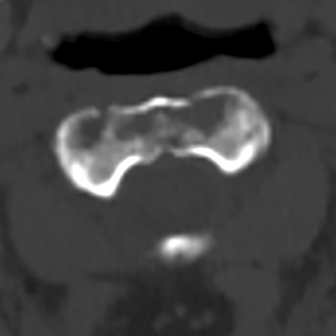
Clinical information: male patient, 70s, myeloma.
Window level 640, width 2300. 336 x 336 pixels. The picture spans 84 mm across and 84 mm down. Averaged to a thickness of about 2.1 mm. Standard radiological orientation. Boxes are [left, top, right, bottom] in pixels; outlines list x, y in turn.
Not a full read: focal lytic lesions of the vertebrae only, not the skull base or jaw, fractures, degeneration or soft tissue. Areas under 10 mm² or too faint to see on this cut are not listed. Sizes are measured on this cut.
Transverse CT image centered on the spine, virtual monoenergetic reconstruction at 40 keV; unenhanced low-dose dual-energy scan.
The slice cuts parts of C1 and C2.
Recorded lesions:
Focal lytic lesion, 0.4 x 0.4 cm, at [84, 122, 99, 136]. 1.6 x 0.8 cm focal lytic lesion, seen as 2 separate areas, of which the first was measured, [163, 98, 224, 131] and [125, 111, 153, 132].
Total: two focal lytic lesions. The largest measures 1.6 x 0.8 cm.